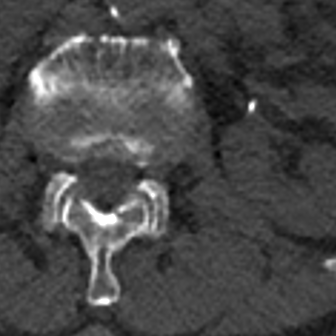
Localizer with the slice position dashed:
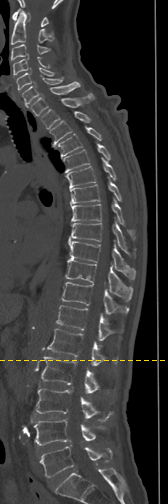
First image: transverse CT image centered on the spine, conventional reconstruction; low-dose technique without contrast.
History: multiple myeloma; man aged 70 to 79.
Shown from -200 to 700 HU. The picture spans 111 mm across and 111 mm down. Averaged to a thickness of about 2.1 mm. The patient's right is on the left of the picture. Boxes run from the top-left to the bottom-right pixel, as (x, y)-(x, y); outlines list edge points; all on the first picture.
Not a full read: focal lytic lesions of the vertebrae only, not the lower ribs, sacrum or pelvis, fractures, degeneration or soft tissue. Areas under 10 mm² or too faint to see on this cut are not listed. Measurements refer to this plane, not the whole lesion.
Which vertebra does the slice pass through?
The slice cuts parts of L1 and L2.
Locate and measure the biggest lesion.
No focal lytic lesion is marked on this image.